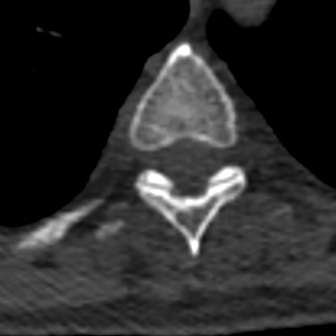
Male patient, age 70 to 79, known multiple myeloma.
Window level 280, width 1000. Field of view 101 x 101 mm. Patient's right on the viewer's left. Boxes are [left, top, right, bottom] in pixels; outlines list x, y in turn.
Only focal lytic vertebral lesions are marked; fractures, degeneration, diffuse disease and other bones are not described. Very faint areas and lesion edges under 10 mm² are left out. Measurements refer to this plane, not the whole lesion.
Axial CT of the spine, zoomed in, conventional reconstruction; low-dose technique without contrast.
Region: thoracic spine.
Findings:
No lytic lesion was outlined on this cut.